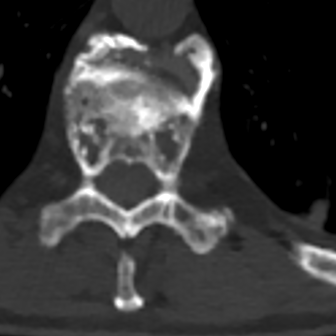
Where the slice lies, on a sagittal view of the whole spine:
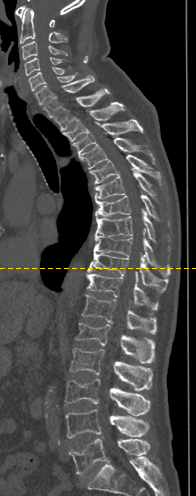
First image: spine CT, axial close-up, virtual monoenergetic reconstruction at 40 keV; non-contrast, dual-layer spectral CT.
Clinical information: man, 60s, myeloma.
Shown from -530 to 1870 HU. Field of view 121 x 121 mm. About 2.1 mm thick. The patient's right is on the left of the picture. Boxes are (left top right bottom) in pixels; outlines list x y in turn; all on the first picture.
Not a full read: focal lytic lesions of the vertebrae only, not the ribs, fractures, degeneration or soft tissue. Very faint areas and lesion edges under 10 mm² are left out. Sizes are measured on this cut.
The slice cuts parts of T9 and T10.
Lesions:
[{"label": "lytic lesion", "size": "12 by 7 mm", "location": "seen as 3 separate areas, of which the first was measured, (155 129 178 161), outline (78 135 86 135 90 142 99 148 97 160 94 163 88 160 87 146 80 144) and (90 118 105 136)"},
{"label": "lytic lesion", "size": "5 by 3 mm", "location": "(126 146 138 155)"}]